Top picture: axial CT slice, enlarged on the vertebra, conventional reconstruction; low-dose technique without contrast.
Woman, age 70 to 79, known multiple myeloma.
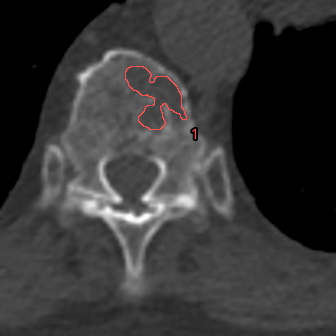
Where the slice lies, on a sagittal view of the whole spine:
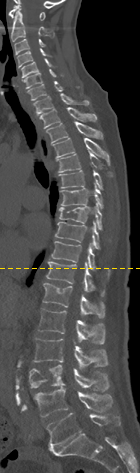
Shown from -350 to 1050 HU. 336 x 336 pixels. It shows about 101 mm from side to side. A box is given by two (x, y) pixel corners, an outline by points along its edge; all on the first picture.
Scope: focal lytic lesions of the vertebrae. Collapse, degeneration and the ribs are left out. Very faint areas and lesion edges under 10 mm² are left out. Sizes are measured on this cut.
The slice cuts parts of T10 and T11.
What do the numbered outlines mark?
1. 23 mm focal lytic lesion, outline (131, 67) (144, 68) (150, 75) (150, 83) (157, 77) (166, 77) (180, 95) (180, 107) (185, 118) (163, 102) (159, 106) (163, 124) (159, 128) (144, 125) (139, 117) (146, 107) (155, 104) (155, 98) (147, 93) (142, 94) (129, 84) (126, 72).